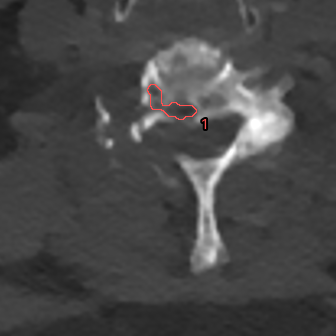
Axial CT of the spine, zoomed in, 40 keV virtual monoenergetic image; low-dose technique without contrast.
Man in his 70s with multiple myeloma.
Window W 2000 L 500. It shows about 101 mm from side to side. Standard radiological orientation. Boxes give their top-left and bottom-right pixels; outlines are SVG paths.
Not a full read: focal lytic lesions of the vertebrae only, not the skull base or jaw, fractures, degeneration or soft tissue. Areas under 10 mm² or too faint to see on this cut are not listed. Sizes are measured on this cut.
Cervical spine.
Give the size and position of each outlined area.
1. 16 by 6 mm focal osteolytic lesion, outline M151 85L160 91L162 106L175 103L179 106H191L195 111L191 115L179 118L169 115L161 108H153L148 90Z.